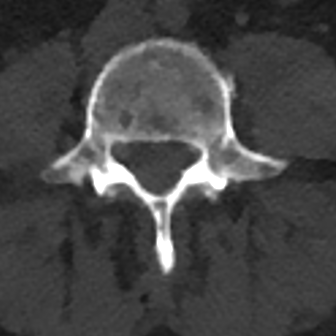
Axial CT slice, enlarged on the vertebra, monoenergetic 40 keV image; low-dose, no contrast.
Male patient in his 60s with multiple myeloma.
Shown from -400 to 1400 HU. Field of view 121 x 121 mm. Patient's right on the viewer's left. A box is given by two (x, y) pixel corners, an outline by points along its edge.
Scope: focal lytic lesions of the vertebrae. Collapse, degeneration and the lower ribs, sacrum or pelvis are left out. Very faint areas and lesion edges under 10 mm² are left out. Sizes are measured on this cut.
The slice lies in the lumbar spine.
Recorded lesions:
Focal lytic lesion, 6 x 5 mm, at (119, 110)-(133, 127).
Focal lytic lesion, 7 x 5 mm, at (149, 116)-(166, 131).